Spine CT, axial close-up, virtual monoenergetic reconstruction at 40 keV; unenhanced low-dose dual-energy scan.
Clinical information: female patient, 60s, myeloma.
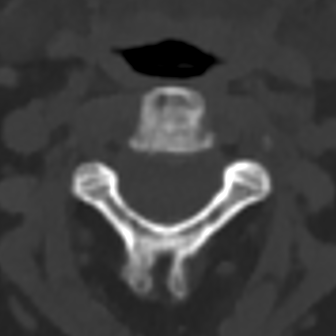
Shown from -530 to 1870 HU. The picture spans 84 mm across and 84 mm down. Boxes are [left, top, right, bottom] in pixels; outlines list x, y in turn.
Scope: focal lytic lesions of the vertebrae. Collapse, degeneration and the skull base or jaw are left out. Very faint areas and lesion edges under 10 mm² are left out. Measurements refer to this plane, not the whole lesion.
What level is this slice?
The slice cuts parts of C2 and C3.
The vertebra's cross-section is at [73, 87, 269, 297].
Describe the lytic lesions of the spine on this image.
No lytic lesion was outlined on this cut.